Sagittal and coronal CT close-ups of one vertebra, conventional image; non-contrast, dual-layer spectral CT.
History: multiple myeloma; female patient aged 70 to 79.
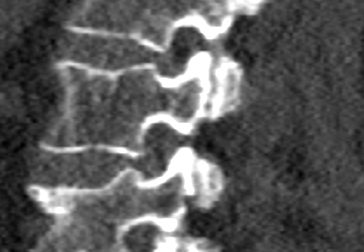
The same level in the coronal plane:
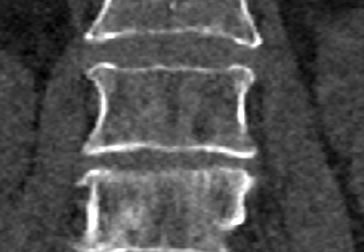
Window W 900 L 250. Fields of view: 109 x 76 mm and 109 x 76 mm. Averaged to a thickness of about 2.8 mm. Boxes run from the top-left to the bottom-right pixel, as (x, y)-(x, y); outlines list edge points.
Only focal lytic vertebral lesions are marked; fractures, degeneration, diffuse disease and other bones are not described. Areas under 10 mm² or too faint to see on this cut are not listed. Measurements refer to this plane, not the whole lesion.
Lumbar spine.
Centered on L2. Neighbors in view: L1, L3 and L4.
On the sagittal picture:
| Label | Size on this cut | Position |
|---|---|---|
| lytic lesion | 9 mm, attenuation near 60 HU | (86, 3)-(112, 28) |
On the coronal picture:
| Finding | Size | Location |
|---|---|---|
| lytic lesion | 16 mm, attenuation near 30 HU | outline (178, 70) (181, 71) (181, 84) (177, 97) (178, 114) (174, 122) (170, 114) (172, 93) (164, 89) (173, 87) (170, 76) |
| lytic lesion | 7 mm | (192, 118)-(206, 141) |